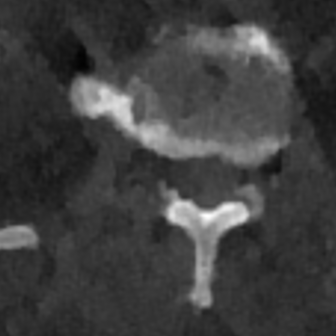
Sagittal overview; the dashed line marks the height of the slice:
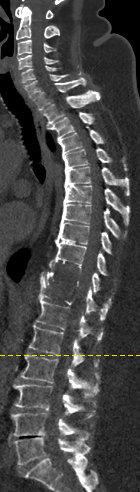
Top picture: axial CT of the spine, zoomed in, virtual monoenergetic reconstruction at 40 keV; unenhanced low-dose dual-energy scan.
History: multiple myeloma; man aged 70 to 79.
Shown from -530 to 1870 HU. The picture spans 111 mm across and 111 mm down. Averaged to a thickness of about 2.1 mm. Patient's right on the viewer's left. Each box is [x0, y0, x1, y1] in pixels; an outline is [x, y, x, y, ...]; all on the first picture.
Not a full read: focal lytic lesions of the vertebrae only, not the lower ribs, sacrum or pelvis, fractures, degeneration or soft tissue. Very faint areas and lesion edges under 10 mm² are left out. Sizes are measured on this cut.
The slice cuts parts of L1 and L2.
The vertebra's cross-section is at [74, 81, 278, 307].
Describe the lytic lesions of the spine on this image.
No lytic lesion is recorded on this cut.